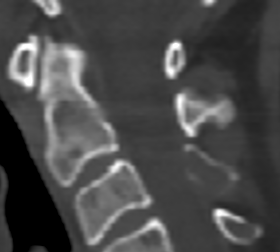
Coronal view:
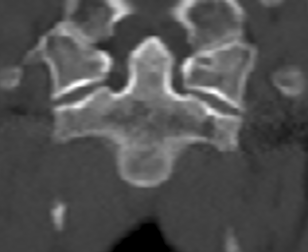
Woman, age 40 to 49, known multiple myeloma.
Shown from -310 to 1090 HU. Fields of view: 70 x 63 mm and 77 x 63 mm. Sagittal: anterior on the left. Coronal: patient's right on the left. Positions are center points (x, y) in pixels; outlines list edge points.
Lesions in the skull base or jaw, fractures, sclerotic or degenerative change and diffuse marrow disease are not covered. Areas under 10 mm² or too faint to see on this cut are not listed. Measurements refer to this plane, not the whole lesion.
Sagittal and coronal CT close-ups of one vertebra, conventional image; low-dose technique without contrast.
The pictures show the cervical spine.
The pictures are centered on C2. Also in view: C1, C3 and C4.
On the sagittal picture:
7 x 4 mm osteolytic lesion, at center (63, 113). 4 x 3 mm osteolytic lesion, at center (149, 238).
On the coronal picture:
Osteolytic lesion, 11 x 6 mm, outline (135, 101) (149, 111) (145, 116) (136, 116) (137, 124) (119, 124) (105, 119) (115, 108) (132, 115). 4 x 4 mm osteolytic lesion, at center (206, 128).
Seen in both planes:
Sagittal center (63, 113) matches coronal center (127, 112); AP 5 mm, transverse 11 mm, craniocaudal 6 mm.